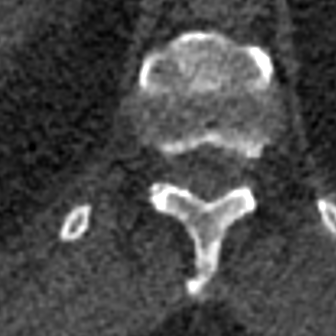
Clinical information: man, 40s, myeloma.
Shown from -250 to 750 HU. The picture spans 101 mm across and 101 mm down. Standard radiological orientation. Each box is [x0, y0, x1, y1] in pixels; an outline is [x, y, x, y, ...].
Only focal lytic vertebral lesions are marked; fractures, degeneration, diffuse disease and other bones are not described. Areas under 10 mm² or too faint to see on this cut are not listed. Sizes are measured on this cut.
Spine CT, axial close-up, conventional reconstruction; low-dose technique without contrast.
Thoracic and lumbar spine.
Levels in the slice: T12 and L1.
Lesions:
No lytic lesion is recorded on this cut.